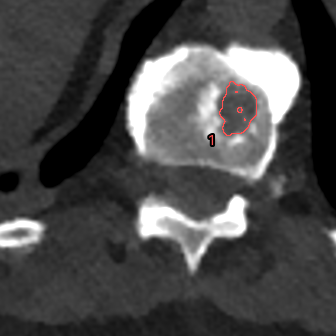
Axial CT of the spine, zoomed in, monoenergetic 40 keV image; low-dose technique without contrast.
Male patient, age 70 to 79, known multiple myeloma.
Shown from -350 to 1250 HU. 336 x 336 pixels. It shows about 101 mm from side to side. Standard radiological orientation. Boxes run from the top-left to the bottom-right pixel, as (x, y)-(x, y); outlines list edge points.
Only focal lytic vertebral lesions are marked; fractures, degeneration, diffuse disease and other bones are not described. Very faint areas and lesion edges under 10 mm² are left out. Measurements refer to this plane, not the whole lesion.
Region: thoracic spine.
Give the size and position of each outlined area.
1. Lytic lesion, 16 x 10 mm, at (220, 82)-(255, 134).